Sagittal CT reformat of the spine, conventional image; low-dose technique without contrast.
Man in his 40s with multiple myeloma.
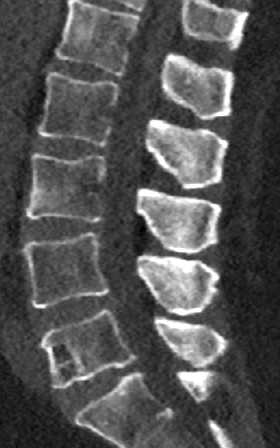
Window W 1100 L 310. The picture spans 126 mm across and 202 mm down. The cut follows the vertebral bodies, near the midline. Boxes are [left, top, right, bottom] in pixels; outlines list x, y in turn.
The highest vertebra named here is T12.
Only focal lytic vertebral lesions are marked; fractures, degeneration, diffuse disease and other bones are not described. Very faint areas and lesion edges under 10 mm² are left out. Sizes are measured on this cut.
Levels shown: T12 to L5.
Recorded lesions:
- Focal lytic lesion, 6 mm, at [120, 32, 125, 43].
- Focal lytic lesion, 8 mm, seen as 2 separate areas, of which the first was measured, [55, 345, 71, 359] and [61, 364, 73, 377].